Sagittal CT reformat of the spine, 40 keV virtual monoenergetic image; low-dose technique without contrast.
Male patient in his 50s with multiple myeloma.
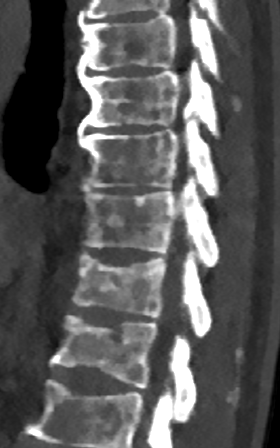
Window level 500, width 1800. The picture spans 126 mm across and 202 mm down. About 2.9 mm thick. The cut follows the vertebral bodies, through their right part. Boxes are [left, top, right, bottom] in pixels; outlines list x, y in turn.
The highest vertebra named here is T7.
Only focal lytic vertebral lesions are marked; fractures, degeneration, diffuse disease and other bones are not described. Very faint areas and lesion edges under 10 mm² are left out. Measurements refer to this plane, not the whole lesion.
Vertebrae in view: T7 to L2.
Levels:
T7: [86, 0, 220, 27]; T8: [79, 14, 218, 74]; T9: [77, 62, 216, 133]; T10: [79, 121, 218, 195]; T11: [86, 177, 218, 266]; T12: [73, 254, 209, 336]; L1: [50, 316, 195, 421]; L2: [25, 381, 171, 447]
Spine lesions on this image:
| Finding | Size | Location |
|---|---|---|
| focal lytic lesion | 13 mm | [124, 31, 148, 58] |
| focal lytic lesion | 15 mm | seen as 3 separate areas, of which the first was measured, [118, 82, 143, 114], [164, 90, 173, 98] and [149, 111, 159, 118] |
| focal lytic lesion | 26 mm | seen as 3 separate areas, of which the first was measured, outline [131, 139, 139, 141, 140, 144, 136, 149, 140, 153, 135, 157, 138, 162, 126, 163, 125, 156, 118, 155, 112, 165, 111, 173, 112, 177, 119, 182, 102, 182, 96, 177, 103, 157, 100, 143, 117, 141, 113, 145, 122, 146, 128, 144, 128, 141], [147, 135, 157, 158] and [162, 131, 169, 146] |
| focal lytic lesion | 15 mm | seen as 3 separate areas, of which the first was measured, [122, 201, 150, 231], [99, 224, 119, 242] and [96, 202, 110, 215] |
| focal lytic lesion | 7 mm | [111, 274, 121, 286] |
| focal lytic lesion | 7 mm | [115, 356, 129, 362] |
| focal lytic lesion | 8 mm | [125, 365, 141, 380] |
| focal lytic lesion | 21 mm | seen as 2 separate areas, of which the first was measured, [44, 401, 88, 442] and [101, 404, 112, 418] |